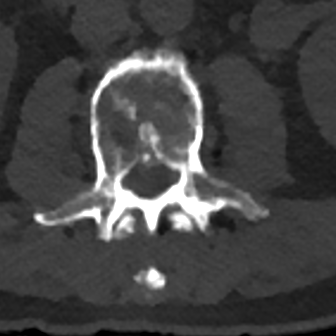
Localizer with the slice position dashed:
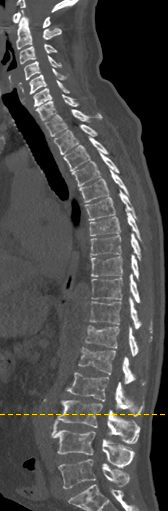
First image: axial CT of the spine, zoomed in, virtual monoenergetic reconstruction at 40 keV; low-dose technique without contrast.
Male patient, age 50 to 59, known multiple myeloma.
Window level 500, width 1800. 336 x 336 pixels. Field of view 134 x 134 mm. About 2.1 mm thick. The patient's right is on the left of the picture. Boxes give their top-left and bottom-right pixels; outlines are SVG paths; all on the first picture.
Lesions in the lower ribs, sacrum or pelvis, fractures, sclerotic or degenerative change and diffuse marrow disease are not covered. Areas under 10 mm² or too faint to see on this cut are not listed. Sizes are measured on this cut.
The slice cuts parts of L2 and L3.
The vertebra's cross-section is at x1=36 y1=52 x2=263 y2=239.
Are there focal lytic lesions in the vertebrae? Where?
| Finding | Size | Location |
|---|---|---|
| focal osteolytic lesion | 42 x 34 mm | outline M144 71H165L168 76L178 77V88L187 96L180 116L187 119L194 139L184 146H170L165 153L161 132L151 120H144L137 125V140L149 150L124 160L122 146L110 139L100 142L96 107L105 88Z |